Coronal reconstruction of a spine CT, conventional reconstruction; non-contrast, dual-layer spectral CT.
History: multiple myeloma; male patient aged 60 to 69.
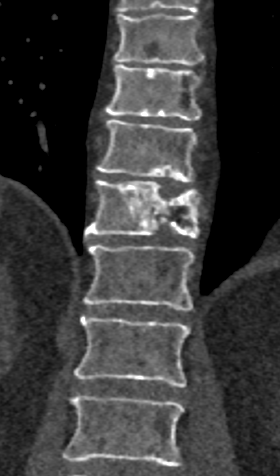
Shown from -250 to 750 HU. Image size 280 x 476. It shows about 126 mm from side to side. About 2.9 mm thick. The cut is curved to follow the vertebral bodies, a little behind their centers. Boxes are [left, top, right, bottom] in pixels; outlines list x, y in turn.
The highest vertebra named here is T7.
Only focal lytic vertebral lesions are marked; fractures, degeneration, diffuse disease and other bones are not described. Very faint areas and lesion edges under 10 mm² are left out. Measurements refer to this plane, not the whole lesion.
The image shows T7 to L2.
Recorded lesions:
Focal osteolytic lesion, 8 x 7 mm, at [143, 40, 159, 57]. 8 x 5 mm focal osteolytic lesion, seen as 2 separate areas, of which the first was measured, [178, 92, 190, 107] and [182, 76, 192, 87]. 10 x 8 mm focal osteolytic lesion, at [169, 137, 188, 158]. Focal osteolytic lesion, 10 x 7 mm, at [171, 207, 190, 226]. 5 x 3 mm focal osteolytic lesion, at [98, 438, 105, 449]. 12 x 7 mm focal osteolytic lesion, at [154, 413, 168, 440].
Total: six focal osteolytic lesions. Largest: 12 x 7 mm.